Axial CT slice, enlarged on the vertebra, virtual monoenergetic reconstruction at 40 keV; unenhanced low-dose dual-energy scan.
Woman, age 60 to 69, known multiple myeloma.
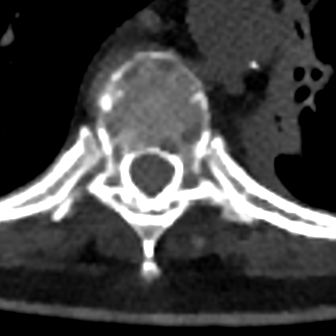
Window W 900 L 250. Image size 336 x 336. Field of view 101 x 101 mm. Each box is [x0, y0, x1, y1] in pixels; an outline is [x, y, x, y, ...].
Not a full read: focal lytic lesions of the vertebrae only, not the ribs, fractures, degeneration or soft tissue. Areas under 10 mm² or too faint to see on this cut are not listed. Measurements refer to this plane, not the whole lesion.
Region: thoracic spine.
Levels in the slice: T9 and T10.
Vertebra: [55, 52, 234, 217].
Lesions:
- Focal osteolytic lesion, 0.7 x 0.4 cm, seen as 2 separate areas, of which the first was measured, [182, 122, 200, 141] and [160, 138, 177, 152].